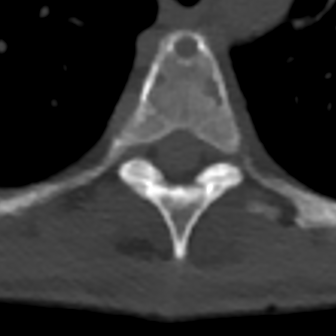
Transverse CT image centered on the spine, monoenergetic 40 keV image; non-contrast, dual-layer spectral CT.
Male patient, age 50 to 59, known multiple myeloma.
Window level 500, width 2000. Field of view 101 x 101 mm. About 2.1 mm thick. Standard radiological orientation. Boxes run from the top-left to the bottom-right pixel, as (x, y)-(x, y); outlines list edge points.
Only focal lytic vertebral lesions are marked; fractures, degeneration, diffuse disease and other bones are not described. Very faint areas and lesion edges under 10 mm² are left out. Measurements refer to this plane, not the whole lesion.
The slice lies in the thoracic spine.
The vertebra's cross-section is at (122, 33)-(239, 260).
Recorded lesions:
| Label | Size on this cut | Position |
|---|---|---|
| focal lytic lesion | 4 x 3 mm | (155, 73)-(165, 86) |
| focal lytic lesion | 6 x 5 mm | (176, 39)-(194, 56) |
| focal lytic lesion | 8 x 4 mm | (207, 79)-(221, 104) |